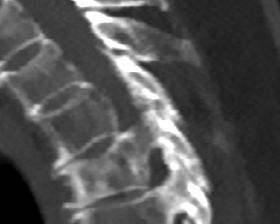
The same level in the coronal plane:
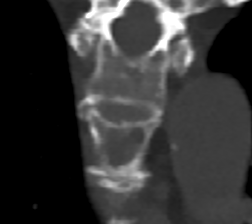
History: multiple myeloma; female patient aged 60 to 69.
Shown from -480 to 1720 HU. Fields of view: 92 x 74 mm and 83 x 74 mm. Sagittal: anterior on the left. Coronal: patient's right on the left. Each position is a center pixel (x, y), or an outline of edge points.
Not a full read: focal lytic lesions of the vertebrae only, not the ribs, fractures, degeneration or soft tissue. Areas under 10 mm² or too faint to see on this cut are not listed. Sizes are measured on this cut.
Two enlarged CT reformats of a vertebra, sagittal then coronal, virtual monoenergetic reconstruction at 40 keV; low-dose, no contrast.
Region: thoracic spine.
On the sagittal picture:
Partly visible osteolytic lesion, at center (5, 48). 8 x 7 mm osteolytic lesion, at center (63, 125). Osteolytic lesion, 5 x 4 mm, at center (95, 94). Osteolytic lesion, 10 x 7 mm, outline (120, 157) (125, 161) (129, 172) (120, 175) (118, 180) (128, 183) (110, 185) (107, 174) (121, 171) (118, 164). Partly visible osteolytic lesion, at center (136, 217).
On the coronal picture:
16 x 10 mm osteolytic lesion, at center (124, 146).
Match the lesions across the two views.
The lesion at center (63, 125) (sagittal) is the one at center (124, 146) (coronal): 8 mm front to back, 13 mm side to side, 12 mm tall.